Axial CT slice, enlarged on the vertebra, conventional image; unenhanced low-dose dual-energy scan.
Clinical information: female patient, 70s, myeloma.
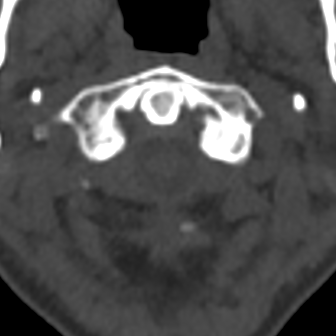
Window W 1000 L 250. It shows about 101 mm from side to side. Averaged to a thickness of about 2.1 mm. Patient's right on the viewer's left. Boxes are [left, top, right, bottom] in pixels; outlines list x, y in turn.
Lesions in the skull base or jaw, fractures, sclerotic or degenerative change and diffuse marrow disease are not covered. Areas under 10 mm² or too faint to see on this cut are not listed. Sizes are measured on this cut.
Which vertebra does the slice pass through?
The slice cuts parts of C1 and C2.
Vertebra: [37, 66, 260, 162].
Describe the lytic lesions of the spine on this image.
No lytic lesion is recorded on this cut.